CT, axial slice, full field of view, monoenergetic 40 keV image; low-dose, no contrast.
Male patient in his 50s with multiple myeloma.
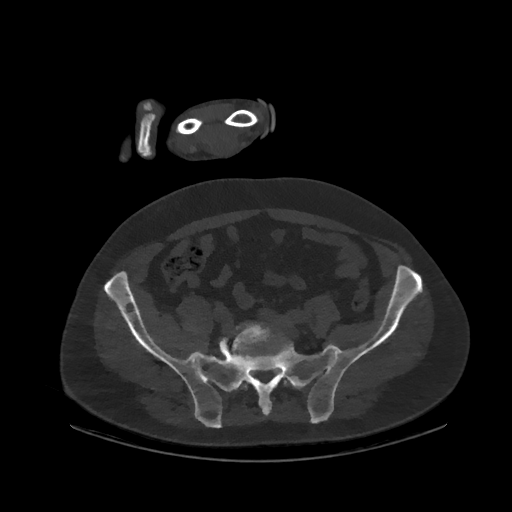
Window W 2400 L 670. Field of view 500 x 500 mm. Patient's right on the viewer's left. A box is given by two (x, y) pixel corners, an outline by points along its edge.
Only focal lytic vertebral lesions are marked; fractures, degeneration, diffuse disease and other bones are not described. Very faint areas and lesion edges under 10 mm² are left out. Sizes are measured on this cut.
Lumbar spine.
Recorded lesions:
No lytic lesion was outlined on this cut.